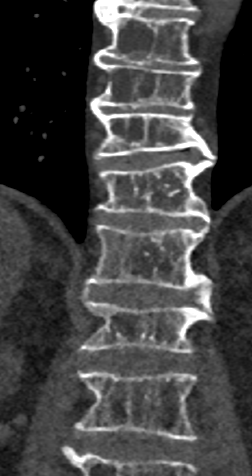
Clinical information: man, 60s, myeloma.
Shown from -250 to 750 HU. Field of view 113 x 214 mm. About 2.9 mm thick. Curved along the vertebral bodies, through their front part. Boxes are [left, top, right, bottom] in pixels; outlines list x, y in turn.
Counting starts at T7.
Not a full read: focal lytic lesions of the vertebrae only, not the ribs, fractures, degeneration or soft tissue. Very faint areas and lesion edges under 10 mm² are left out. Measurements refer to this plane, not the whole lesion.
Coronal CT reformat of the spine, conventional image; low-dose, no contrast.
The image shows T7 to L3.
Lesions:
3.0 x 1.6 cm focal osteolytic lesion, outline [132, 20, 140, 22, 154, 33, 161, 32, 169, 43, 178, 40, 180, 42, 178, 45, 181, 54, 180, 60, 172, 59, 167, 50, 160, 54, 152, 50, 148, 52, 145, 50, 120, 52, 119, 32, 127, 22]. 2.2 x 1.6 cm focal osteolytic lesion, seen as 2 separate areas, of which the first was measured, [108, 68, 154, 102] and [162, 74, 184, 95]. Focal osteolytic lesion, 1.5 x 1.1 cm, seen as 2 separate areas, of which the first was measured, [112, 119, 144, 142] and outline [153, 119, 159, 121, 157, 127, 158, 133, 161, 133, 163, 128, 165, 128, 169, 130, 172, 135, 177, 135, 176, 140, 173, 143, 167, 144, 162, 141, 157, 141, 154, 145, 150, 145, 151, 142, 147, 137, 149, 135, 149, 123]. Focal osteolytic lesion, 2.4 x 1.7 cm, seen as 2 separate areas, of which the first was measured, [137, 169, 187, 210] and [115, 176, 144, 207]. Focal osteolytic lesion, 1.9 x 1.7 cm, seen as 2 separate areas, of which the first was measured, [132, 238, 172, 279] and [163, 234, 182, 254]. Focal osteolytic lesion, 1.7 x 1.3 cm, at [110, 313, 139, 342]. 0.7 x 0.4 cm focal osteolytic lesion, at [155, 326, 163, 341]. 2.2 x 1.0 cm focal osteolytic lesion, seen as 3 separate areas, of which the first was measured, [156, 380, 178, 429], [133, 384, 143, 424] and [112, 398, 126, 423]. Focal osteolytic lesion, partly visible, at [90, 464, 115, 475].
Summary: nine focal osteolytic lesions.